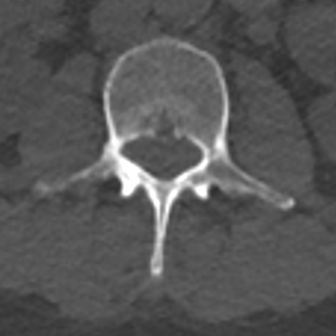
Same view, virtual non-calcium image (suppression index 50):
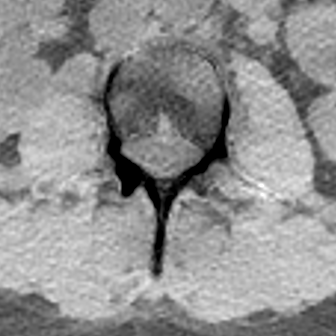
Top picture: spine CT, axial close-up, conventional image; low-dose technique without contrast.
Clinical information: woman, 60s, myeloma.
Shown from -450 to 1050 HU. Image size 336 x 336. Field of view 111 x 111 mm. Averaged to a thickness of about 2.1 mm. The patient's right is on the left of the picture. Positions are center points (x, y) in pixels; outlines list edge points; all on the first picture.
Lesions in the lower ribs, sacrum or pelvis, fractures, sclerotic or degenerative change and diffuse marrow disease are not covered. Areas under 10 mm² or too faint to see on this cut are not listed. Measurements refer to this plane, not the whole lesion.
Region: lumbar spine.
This is L3.
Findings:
No focal lytic lesion is marked on this image.